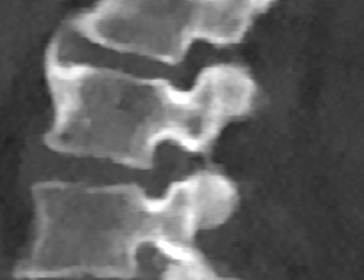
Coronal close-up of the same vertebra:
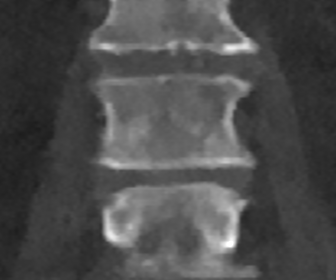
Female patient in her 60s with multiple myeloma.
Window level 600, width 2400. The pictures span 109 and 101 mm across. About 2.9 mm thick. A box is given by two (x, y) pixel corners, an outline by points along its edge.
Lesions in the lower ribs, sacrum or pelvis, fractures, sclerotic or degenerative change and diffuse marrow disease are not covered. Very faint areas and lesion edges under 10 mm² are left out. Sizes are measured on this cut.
Sagittal and coronal CT close-ups of one vertebra, virtual monoenergetic reconstruction at 40 keV; low-dose, no contrast.
The pictures show the lumbar spine.
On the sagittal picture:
Focal osteolytic lesion, 12 by 10 mm, at (117, 85)-(151, 120).
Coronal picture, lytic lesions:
11 by 7 mm focal osteolytic lesion, outline (204, 85) (216, 86) (225, 92) (221, 118) (211, 116) (216, 106) (214, 101) (198, 94).
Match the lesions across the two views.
The lesion at (117, 85)-(151, 120) (sagittal) is the one at (198, 85)-(225, 118) (coronal): 10 mm front to back, 8 mm side to side, 11 mm tall.